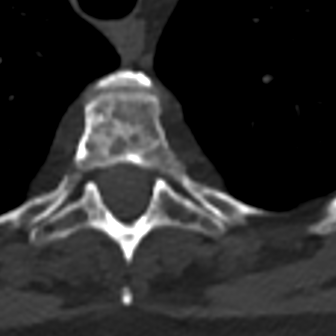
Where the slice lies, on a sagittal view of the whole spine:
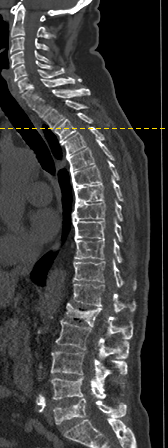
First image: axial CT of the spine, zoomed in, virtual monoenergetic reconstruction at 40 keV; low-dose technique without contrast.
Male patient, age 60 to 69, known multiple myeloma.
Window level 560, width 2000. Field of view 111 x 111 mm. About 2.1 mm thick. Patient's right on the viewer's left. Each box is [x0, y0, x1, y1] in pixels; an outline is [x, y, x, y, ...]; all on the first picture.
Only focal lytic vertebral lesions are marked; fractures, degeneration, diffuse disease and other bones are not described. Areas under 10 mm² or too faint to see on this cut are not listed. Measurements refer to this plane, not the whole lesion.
The slice cuts parts of T2, T3 and T4.
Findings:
7 x 5 mm lytic lesion, at [109, 138, 126, 153].
In all, one lytic lesion on this image.